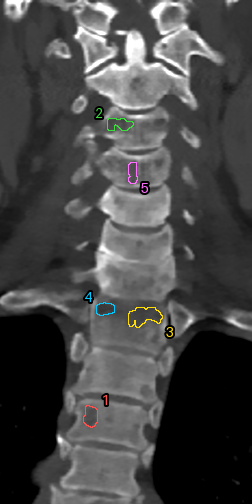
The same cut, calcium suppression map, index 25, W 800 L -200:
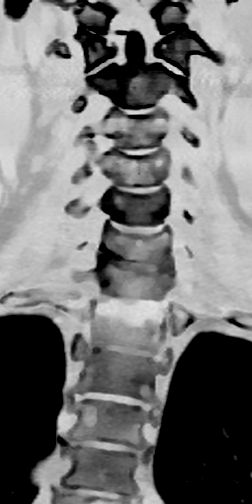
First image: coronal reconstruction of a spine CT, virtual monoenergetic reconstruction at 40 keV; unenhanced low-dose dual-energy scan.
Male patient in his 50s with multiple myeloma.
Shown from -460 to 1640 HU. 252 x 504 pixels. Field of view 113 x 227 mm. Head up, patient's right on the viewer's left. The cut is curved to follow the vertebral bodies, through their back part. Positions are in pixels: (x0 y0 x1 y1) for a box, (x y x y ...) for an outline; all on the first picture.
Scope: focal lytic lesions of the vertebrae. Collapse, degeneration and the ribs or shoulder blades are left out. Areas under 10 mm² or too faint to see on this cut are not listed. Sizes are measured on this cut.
Levels shown: C1 to T5.
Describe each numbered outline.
1. 9 x 6 mm focal lytic lesion, at (84 406 96 426).
2. 11 x 5 mm focal lytic lesion, at (108 119 132 129).
3. 15 x 8 mm focal lytic lesion, at (129 308 161 326).
4. 8 x 5 mm focal lytic lesion, at (97 303 113 314).
5. 9 x 3 mm focal lytic lesion, at (129 163 136 182).